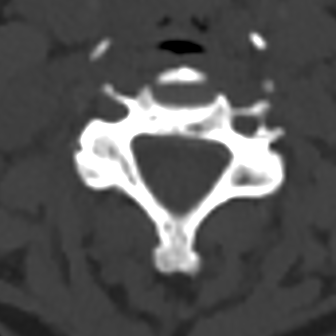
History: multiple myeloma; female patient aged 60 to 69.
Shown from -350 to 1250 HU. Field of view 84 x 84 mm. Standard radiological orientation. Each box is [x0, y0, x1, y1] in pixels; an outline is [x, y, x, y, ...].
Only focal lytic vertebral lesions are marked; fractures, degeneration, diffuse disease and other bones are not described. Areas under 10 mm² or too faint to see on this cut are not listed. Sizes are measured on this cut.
Spine CT, axial close-up, virtual monoenergetic reconstruction at 40 keV; low-dose, no contrast.
Region: cervical spine.
The slice cuts parts of C3 and C4.
C4 lies at [75, 89, 284, 271].
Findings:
No lytic lesion was outlined on this cut.